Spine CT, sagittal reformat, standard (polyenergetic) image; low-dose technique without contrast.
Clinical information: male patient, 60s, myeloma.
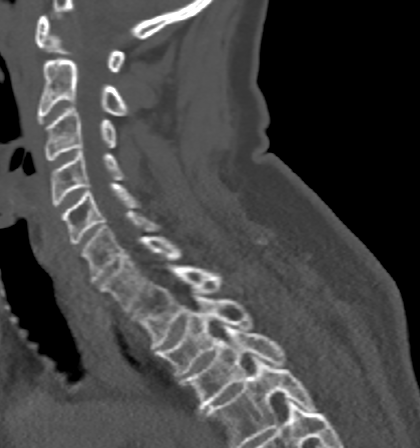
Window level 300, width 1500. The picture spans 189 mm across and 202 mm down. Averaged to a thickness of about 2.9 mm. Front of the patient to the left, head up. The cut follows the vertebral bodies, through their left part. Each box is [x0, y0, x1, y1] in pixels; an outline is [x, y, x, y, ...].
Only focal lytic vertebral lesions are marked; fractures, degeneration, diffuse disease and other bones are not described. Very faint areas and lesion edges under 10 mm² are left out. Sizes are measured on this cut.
Levels shown: C1 to T5.
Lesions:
[{"label": "focal osteolytic lesion", "size": "7 x 4 mm", "location": "[63, 169, 73, 183]"},
{"label": "focal osteolytic lesion", "size": "11 x 7 mm", "location": "[70, 205, 88, 225]", "density": "about -20 HU inside"},
{"label": "focal osteolytic lesion", "size": "8 x 7 mm", "location": "[92, 250, 106, 265]"},
{"label": "focal osteolytic lesion", "size": "9 x 8 mm", "location": "[146, 292, 164, 312]", "density": "about -20 HU inside"},
{"label": "focal osteolytic lesion", "size": "11 x 7 mm", "location": "[170, 344, 194, 364]", "density": "about 80 HU inside"},
{"label": "focal osteolytic lesion", "size": "8 x 5 mm", "location": "[222, 308, 239, 319]"},
{"label": "focal osteolytic lesion", "size": "9 x 7 mm", "location": "seen as 2 separate areas, of which the first was measured, [202, 376, 219, 395] and [224, 351, 232, 361]", "density": "about 40 HU inside"},
{"label": "focal osteolytic lesion", "size": "15 x 7 mm", "location": "outline [234, 405, 240, 407, 247, 413, 247, 418, 253, 426, 253, 430, 246, 436, 241, 433, 243, 424, 241, 419, 230, 413]", "density": "about 40 HU inside"},
{"label": "focal osteolytic lesion", "size": "partly visible", "location": "[275, 439, 286, 447]"}]